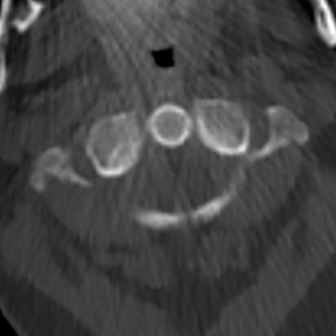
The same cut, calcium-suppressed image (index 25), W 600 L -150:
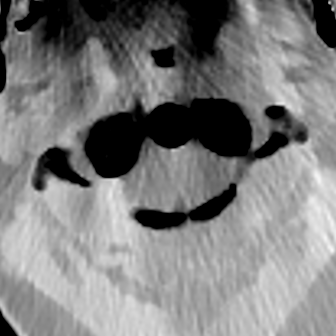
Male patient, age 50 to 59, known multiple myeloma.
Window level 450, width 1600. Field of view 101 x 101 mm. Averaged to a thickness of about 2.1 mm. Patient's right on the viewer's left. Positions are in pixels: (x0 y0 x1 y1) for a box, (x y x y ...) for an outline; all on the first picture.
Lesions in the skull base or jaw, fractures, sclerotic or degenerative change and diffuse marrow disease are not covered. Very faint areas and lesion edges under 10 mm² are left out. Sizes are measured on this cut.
First image: axial CT slice, enlarged on the vertebra, monoenergetic 80 keV image; low-dose, no contrast.
The slice cuts parts of C1 and C2.
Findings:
No focal lytic lesion is marked on this image.